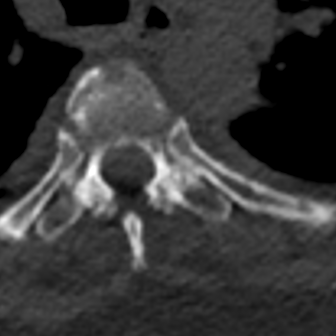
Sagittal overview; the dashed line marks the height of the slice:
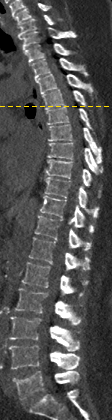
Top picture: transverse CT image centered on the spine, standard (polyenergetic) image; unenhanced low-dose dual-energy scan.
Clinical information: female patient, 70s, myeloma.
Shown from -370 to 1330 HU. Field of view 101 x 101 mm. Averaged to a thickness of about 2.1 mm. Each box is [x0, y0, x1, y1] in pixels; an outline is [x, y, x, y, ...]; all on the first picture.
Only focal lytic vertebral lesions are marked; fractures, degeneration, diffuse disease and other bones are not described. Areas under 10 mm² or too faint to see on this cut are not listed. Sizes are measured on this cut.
Levels in the slice: T4 and T5.
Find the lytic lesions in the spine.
8 by 6 mm lytic lesion, at [105, 61, 123, 83].